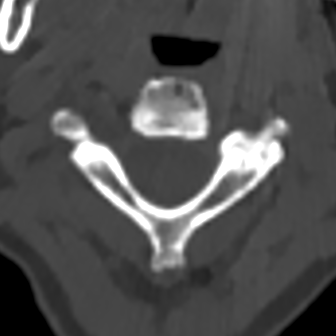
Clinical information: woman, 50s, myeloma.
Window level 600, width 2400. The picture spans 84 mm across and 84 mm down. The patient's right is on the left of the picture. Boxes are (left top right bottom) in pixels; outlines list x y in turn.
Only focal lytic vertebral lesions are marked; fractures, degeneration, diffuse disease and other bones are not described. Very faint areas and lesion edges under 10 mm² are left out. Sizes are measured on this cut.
Axial CT of the spine, zoomed in, 40 keV virtual monoenergetic image; low-dose technique without contrast.
Level: C2.
Vertebra: (50 77 287 271).
Findings:
No focal lytic lesion is marked on this image.